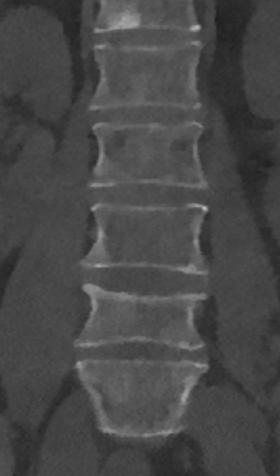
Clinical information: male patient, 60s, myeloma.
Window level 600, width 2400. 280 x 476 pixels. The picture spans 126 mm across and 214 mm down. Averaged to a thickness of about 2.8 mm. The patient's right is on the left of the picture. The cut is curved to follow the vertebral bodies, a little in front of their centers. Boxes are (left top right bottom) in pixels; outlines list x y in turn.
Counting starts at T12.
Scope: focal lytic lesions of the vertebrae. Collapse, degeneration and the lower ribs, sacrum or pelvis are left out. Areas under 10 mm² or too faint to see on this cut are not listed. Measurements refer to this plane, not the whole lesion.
Spine CT, coronal reformat, monoenergetic 40 keV image; non-contrast, dual-layer spectral CT.
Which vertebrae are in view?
Levels shown: T12 to L5.
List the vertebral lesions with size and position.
Osteolytic lesion, 9 mm, at (110 131 127 148).
Osteolytic lesion, 10 mm, at (170 141 192 149).
Osteolytic lesion, 10 mm, at (98 388 108 408).